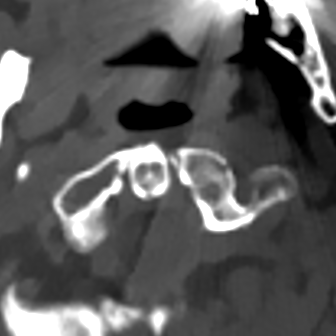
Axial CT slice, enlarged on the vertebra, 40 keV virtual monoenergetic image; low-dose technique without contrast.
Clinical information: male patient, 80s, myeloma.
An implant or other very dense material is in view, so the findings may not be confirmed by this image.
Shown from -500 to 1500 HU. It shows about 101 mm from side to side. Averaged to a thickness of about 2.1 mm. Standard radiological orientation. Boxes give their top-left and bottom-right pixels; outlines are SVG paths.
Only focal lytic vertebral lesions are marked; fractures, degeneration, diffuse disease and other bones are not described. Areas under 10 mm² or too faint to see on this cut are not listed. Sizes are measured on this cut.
The slice cuts parts of C1 and C2.
Vertebra: x1=54 y1=145 x2=297 y2=252.
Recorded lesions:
- Focal osteolytic lesion, 16 by 6 mm, outline M104 168L111 170L108 185L81 206L73 208L67 202V195L81 181L93 178Z.